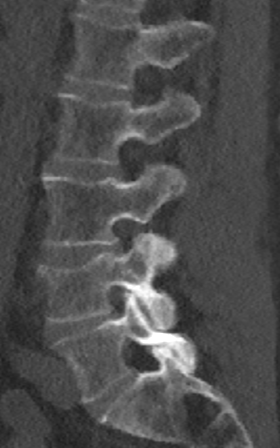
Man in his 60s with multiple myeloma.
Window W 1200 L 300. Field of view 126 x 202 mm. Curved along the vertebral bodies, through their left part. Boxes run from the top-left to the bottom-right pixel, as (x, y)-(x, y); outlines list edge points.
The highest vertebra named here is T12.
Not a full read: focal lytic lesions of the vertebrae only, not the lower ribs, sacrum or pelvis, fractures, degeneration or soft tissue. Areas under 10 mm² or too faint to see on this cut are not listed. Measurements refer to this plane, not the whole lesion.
Spine CT, sagittal reformat, monoenergetic 80 keV image; non-contrast, dual-layer spectral CT.
Vertebrae in view: T12 to L5.
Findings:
| Finding | Size | Location |
|---|---|---|
| focal lytic lesion | 20 mm | outline (77, 119) (82, 119) (81, 121) (86, 125) (88, 125) (90, 121) (117, 125) (105, 125) (101, 127) (101, 130) (98, 133) (105, 135) (107, 141) (97, 148) (97, 155) (95, 157) (91, 156) (85, 143) (86, 140) (81, 135) (73, 135) (74, 133) (79, 133) (86, 137) (90, 135) (86, 128) (76, 128) |
| focal lytic lesion | 27 mm | outline (89, 192) (103, 193) (109, 199) (108, 203) (124, 209) (119, 212) (113, 212) (109, 216) (104, 215) (100, 211) (92, 219) (95, 223) (94, 227) (89, 228) (83, 226) (80, 222) (84, 221) (87, 218) (86, 216) (82, 216) (79, 212) (65, 212) (70, 208) (79, 211) (80, 208) (77, 203) (79, 194) |